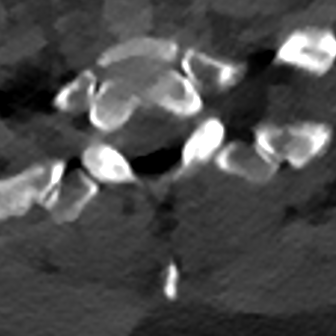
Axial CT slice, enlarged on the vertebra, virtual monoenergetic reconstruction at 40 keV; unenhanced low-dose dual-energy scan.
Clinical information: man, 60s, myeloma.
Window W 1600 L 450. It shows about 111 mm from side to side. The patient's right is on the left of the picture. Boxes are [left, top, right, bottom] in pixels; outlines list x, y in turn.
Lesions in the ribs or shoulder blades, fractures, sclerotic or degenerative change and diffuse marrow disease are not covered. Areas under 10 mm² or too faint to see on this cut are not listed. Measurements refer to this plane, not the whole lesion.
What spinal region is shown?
The slice lies in the cervical and thoracic spine.
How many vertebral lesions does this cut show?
No lytic lesion is recorded on this cut.